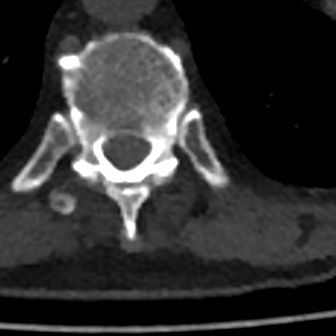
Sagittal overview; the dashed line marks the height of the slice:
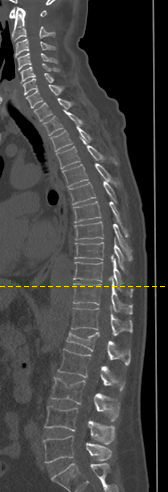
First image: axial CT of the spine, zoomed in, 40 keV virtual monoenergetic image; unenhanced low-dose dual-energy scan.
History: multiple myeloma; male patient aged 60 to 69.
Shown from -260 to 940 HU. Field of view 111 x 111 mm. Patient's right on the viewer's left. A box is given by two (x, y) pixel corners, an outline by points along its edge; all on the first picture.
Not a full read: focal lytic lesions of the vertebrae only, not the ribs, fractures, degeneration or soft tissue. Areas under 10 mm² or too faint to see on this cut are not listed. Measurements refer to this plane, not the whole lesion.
The slice cuts parts of T10 and T11.
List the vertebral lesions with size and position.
No lytic lesion is recorded on this cut.